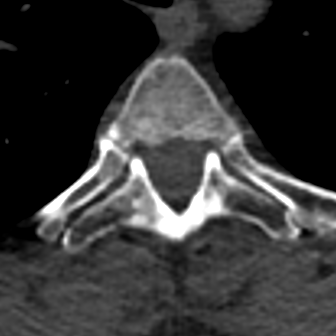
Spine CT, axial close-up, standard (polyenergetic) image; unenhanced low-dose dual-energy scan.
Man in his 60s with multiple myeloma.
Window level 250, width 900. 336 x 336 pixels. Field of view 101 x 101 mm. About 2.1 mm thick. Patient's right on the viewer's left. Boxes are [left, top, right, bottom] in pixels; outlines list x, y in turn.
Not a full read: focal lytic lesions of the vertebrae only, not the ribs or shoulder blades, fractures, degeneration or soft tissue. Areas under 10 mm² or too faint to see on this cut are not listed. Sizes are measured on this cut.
Thoracic spine.
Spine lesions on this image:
No lytic lesion was outlined on this cut.